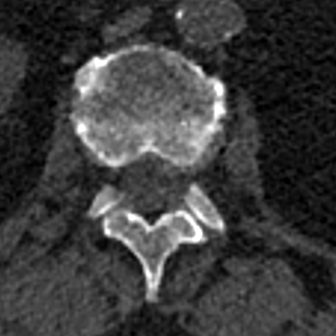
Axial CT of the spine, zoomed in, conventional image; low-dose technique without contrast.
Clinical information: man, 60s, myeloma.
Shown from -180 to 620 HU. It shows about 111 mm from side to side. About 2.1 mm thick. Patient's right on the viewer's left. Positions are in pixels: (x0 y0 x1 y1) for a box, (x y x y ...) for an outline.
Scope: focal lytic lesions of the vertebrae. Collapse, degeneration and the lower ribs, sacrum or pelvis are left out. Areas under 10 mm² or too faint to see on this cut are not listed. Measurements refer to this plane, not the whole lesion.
Lumbar spine.
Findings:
No lytic lesion is recorded on this cut.